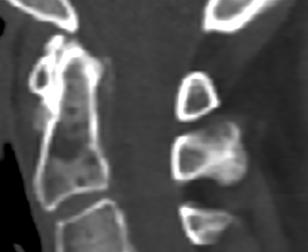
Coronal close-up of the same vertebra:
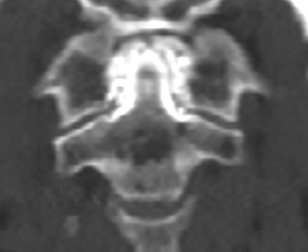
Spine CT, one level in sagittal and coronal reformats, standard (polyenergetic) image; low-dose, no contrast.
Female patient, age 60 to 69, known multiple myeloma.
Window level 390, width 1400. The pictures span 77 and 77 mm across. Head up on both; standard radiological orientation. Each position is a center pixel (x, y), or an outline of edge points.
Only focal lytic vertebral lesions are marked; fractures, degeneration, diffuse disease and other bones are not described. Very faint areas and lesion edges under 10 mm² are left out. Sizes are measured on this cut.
Region: cervical spine.
Centered on C2. Neighbors in view: C1 and C3.
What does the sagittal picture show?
[{"label": "osteolytic lesion", "size": "9 by 8 mm", "location": "center (65, 144)"}]
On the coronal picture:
[{"label": "osteolytic lesion", "size": "11 by 9 mm", "location": "center (151, 146)"}]
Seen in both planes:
The lesion at center (65, 144) (sagittal) is the one at center (151, 146) (coronal): 8 mm front to back, 10 mm side to side, 9 mm tall.